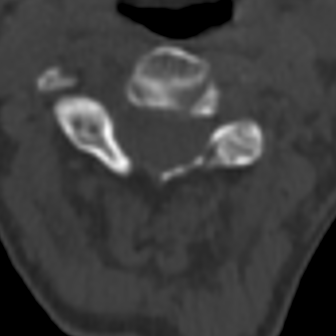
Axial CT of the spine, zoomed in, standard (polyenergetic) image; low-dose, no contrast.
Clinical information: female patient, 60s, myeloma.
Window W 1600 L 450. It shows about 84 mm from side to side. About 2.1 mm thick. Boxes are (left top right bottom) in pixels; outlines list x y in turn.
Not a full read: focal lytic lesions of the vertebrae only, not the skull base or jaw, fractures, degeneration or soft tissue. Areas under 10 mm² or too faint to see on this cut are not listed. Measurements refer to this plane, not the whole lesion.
Levels in the slice: C2 and C3.
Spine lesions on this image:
No lytic lesion was outlined on this cut.